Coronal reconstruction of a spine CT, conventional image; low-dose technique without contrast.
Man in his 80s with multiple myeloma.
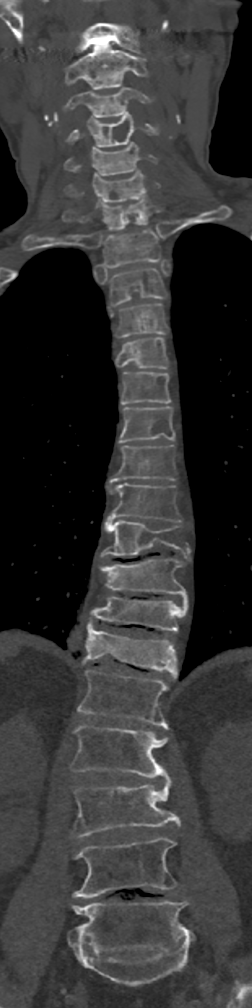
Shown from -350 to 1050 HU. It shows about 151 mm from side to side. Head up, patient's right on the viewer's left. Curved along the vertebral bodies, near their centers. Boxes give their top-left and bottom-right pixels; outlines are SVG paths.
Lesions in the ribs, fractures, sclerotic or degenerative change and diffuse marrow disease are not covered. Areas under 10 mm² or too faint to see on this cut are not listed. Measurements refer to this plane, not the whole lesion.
The image shows C1 to L5.
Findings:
17 x 12 mm focal osteolytic lesion, at x1=103 y1=121 x2=129 y2=141; attenuation near 40 HU. Focal osteolytic lesion, 6 x 5 mm, at x1=109 y1=191 x2=118 y2=198. 7 x 6 mm focal osteolytic lesion, at x1=94 y1=208 x2=103 y2=219. Focal osteolytic lesion, 5 x 4 mm, at x1=128 y1=215 x2=134 y2=221. Focal osteolytic lesion, 5 x 2 mm, at x1=113 y1=291 x2=116 y2=299. 13 x 5 mm focal osteolytic lesion, at x1=143 y1=272 x2=152 y2=291; attenuation near 40 HU. 7 x 4 mm focal osteolytic lesion, at x1=119 y1=354 x2=127 y2=362. Focal osteolytic lesion, 10 x 6 mm, at x1=156 y1=376 x2=165 y2=391. Focal osteolytic lesion, 13 x 11 mm, at x1=151 y1=417 x2=171 y2=435; attenuation near 30 HU. Focal osteolytic lesion, 15 x 6 mm, at x1=163 y1=450 x2=176 y2=473; attenuation near 40 HU. Focal osteolytic lesion, 9 x 5 mm, in 2 parts (size of the first), x1=122 y1=488 x2=130 y2=501 and x1=117 y1=506 x2=125 y2=512. 9 x 7 mm focal osteolytic lesion, at x1=160 y1=505 x2=173 y2=516; attenuation near 20 HU. 28 x 11 mm focal osteolytic lesion, outline M176 529V536L184 544L183 547L158 537H153L146 543L139 544L138 542L142 531L149 532L152 534H158Z; attenuation near 20 HU. Focal osteolytic lesion, 7 x 4 mm, at x1=167 y1=562 x2=173 y2=571. Focal osteolytic lesion, 9 x 7 mm, at x1=111 y1=600 x2=123 y2=614; attenuation near 70 HU. Focal osteolytic lesion, 14 x 9 mm, at x1=122 y1=737 x2=137 y2=759; attenuation near 0 HU. Focal osteolytic lesion, 14 x 4 mm, at x1=81 y1=802 x2=91 y2=824. Focal osteolytic lesion, 16 x 10 mm, at x1=143 y1=850 x2=160 y2=875; attenuation near 0 HU. Focal osteolytic lesion, 6 x 5 mm, at x1=164 y1=876 x2=172 y2=885. 6 x 5 mm focal osteolytic lesion, at x1=70 y1=931 x2=77 y2=940. Focal osteolytic lesion, 9 x 6 mm, at x1=99 y1=920 x2=111 y2=931; attenuation near -40 HU.
In all, 21 focal osteolytic lesions on this image. Largest: 28 x 11 mm.